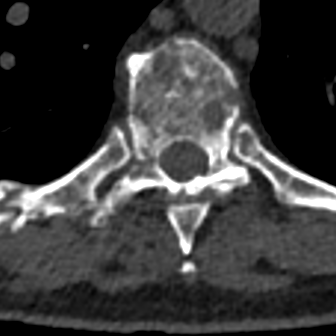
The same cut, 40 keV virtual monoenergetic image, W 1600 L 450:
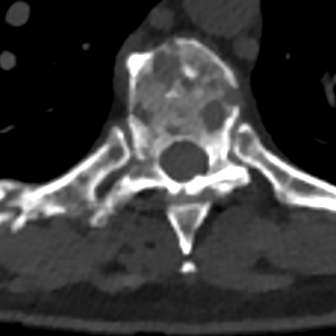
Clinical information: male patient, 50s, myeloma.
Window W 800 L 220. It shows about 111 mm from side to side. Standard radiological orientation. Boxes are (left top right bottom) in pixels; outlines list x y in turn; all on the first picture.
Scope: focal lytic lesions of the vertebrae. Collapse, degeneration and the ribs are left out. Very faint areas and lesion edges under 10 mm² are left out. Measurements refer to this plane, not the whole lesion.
Top picture: spine CT, axial close-up, conventional image; unenhanced low-dose dual-energy scan.
Thoracic spine.
Recorded lesions:
8 x 5 mm osteolytic lesion, at (133 103 152 123).
16 x 10 mm osteolytic lesion, in 2 parts (size of the first), (153 53 193 90) and (224 86 235 104).
10 x 8 mm osteolytic lesion, at (201 100 226 130).